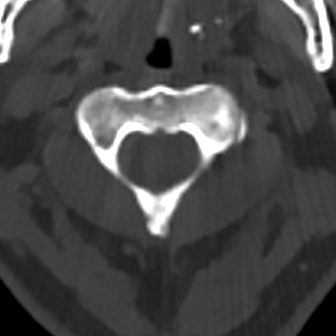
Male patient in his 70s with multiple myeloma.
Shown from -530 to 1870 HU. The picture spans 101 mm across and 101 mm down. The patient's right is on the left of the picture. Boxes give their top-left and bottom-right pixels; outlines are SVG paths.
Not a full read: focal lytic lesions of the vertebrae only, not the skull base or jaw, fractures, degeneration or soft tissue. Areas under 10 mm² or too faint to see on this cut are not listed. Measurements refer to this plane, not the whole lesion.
Axial CT slice, enlarged on the vertebra, monoenergetic 40 keV image; unenhanced low-dose dual-energy scan.
The slice passes through C2.
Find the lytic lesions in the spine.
No lytic lesion is recorded on this cut.